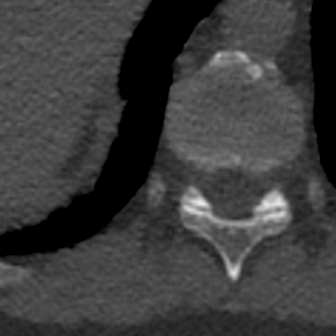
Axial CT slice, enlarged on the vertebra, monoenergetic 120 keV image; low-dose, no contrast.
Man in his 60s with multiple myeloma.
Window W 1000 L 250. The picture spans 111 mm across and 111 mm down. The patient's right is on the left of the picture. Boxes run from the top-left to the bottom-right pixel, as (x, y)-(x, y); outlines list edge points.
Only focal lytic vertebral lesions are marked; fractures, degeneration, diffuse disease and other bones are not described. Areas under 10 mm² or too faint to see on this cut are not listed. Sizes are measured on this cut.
The slice lies in the thoracic spine.
Levels in the slice: T10 and T11.
Vertebra: (176, 143)-(288, 279).
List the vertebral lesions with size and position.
No focal lytic lesion is marked on this image.